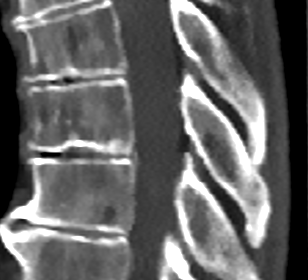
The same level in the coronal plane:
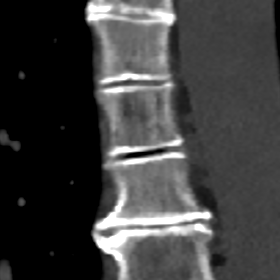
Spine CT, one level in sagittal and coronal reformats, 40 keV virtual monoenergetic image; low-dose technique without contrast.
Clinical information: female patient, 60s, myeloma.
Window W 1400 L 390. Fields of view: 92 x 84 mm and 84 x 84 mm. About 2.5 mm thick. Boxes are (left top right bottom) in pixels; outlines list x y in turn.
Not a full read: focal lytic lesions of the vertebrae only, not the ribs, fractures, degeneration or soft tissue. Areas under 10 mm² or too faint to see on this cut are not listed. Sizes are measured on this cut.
The pictures show the thoracic spine.
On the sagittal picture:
0.7 x 0.4 cm osteolytic lesion, at (66 29 81 52).
1.0 x 0.6 cm osteolytic lesion, outline (65 102 74 104 78 115 71 115 65 119 67 133 64 135 60 132 60 108).
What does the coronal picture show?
1.0 x 0.6 cm osteolytic lesion, at (121 98 147 121).